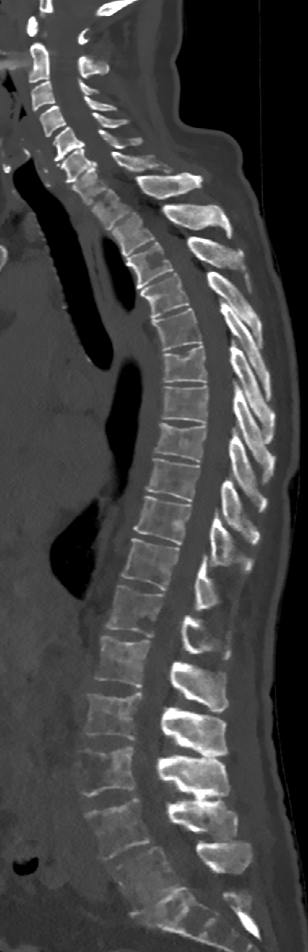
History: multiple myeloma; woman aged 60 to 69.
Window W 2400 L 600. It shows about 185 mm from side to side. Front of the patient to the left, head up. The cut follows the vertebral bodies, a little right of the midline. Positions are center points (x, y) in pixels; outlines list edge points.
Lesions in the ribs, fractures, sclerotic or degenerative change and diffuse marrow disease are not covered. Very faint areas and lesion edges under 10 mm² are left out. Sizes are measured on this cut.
Spine CT, sagittal reformat, monoenergetic 40 keV image; low-dose, no contrast.
Levels shown: C1 to L5.
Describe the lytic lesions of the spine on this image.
| Label | Size on this cut | Position |
|---|---|---|
| osteolytic lesion | 4 by 3 mm | center (106, 203) |
| osteolytic lesion | 11 by 9 mm | center (154, 260) |
| osteolytic lesion | 6 by 3 mm | center (194, 332) |
| osteolytic lesion | 6 by 5 mm | center (131, 571) |
| osteolytic lesion | 4 by 3 mm | center (156, 578) |
| osteolytic lesion | 10 by 8 mm | center (144, 623) |
| osteolytic lesion | 11 by 7 mm | center (194, 636) |
| osteolytic lesion | 25 by 18 mm | outline (81, 753) (87, 754) (91, 759) (98, 757) (101, 761) (111, 759) (109, 767) (103, 771) (102, 779) (106, 785) (86, 791) (84, 788) (84, 773) (81, 771) (83, 765) |
| osteolytic lesion | 9 by 7 mm | center (96, 821) |
| osteolytic lesion | 10 by 6 mm | seen as 2 separate areas, of which the first was measured, center (134, 814) and center (139, 831) |
| osteolytic lesion | 5 by 3 mm | center (205, 819) |
| osteolytic lesion | 6 by 3 mm | center (156, 859) |